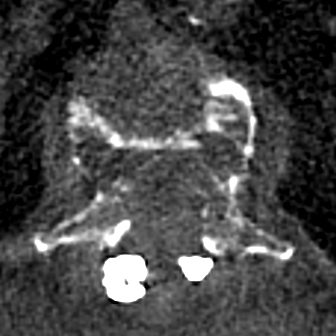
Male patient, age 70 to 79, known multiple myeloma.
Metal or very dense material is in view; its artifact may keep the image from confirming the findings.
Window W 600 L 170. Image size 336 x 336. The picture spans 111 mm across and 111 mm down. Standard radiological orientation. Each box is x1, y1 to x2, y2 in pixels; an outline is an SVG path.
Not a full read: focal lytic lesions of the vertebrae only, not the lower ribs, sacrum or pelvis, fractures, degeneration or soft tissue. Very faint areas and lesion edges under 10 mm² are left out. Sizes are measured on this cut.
Transverse CT image centered on the spine, standard (polyenergetic) image; low-dose technique without contrast.
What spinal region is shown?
The slice lies in the lumbar spine.
Level: L1.
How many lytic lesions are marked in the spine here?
No focal lytic lesion is marked on this image.